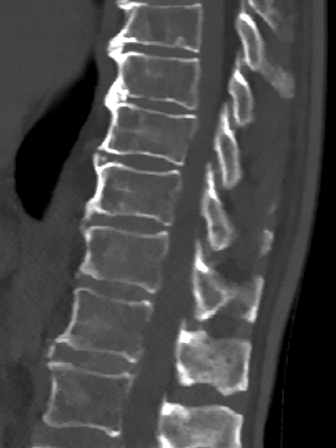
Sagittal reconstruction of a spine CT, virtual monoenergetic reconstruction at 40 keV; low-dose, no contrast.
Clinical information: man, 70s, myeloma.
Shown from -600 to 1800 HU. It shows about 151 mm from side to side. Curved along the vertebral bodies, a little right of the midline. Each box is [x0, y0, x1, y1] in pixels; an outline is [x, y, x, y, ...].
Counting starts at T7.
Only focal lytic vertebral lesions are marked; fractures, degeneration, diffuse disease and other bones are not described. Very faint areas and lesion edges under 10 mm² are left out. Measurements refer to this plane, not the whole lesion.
Vertebrae in view: T7 to L2.
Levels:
T7: [122, 0, 279, 26]; T8: [110, 1, 293, 94]; T9: [106, 47, 253, 125]; T10: [100, 101, 241, 188]; T11: [85, 158, 272, 249]; T12: [80, 226, 262, 321]; L1: [51, 288, 249, 395]; L2: [43, 361, 241, 447]
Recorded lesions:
13 mm focal lytic lesion, at [148, 12, 165, 39]. Focal lytic lesion, 10 mm, seen as 2 separate areas, of which the first was measured, [120, 108, 138, 128] and [117, 134, 131, 144]. 9 mm focal lytic lesion, at [91, 235, 109, 254].
In all, three focal lytic lesions on this image. The largest measures 13 mm.